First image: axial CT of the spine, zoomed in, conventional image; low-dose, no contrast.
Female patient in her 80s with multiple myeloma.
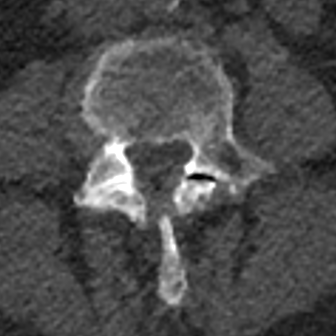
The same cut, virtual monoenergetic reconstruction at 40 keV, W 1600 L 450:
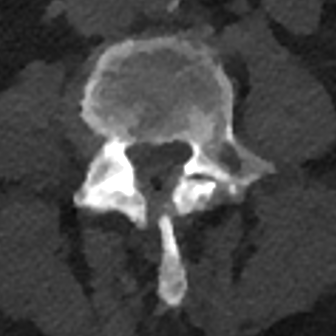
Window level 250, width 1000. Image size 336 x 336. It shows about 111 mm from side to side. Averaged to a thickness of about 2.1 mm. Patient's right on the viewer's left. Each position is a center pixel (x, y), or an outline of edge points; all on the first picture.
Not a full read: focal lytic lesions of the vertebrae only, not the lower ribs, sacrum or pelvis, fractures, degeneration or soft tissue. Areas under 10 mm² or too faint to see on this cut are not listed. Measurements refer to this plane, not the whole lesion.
Lumbar spine.
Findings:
11 mm focal osteolytic lesion, outline (166, 49) (171, 49) (178, 56) (185, 55) (188, 60) (193, 60) (194, 64) (185, 65) (182, 70) (168, 73) (171, 66) (166, 62) (170, 58) (165, 53).
Total: one focal osteolytic lesion.